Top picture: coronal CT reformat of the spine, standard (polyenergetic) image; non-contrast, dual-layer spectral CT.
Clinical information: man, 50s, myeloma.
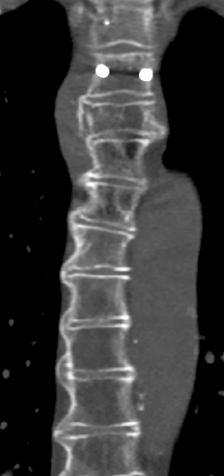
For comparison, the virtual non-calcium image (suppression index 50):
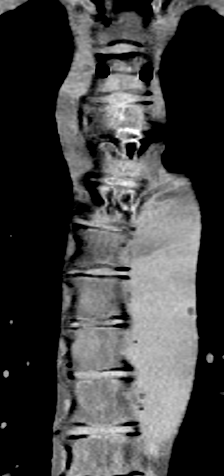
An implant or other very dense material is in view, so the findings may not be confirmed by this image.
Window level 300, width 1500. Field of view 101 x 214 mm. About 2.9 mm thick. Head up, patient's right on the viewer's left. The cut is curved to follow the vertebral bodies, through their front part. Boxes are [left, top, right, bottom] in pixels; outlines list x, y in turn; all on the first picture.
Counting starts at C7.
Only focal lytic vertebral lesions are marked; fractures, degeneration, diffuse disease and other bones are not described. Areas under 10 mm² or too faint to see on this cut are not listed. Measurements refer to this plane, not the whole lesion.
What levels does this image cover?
Vertebrae in view: C7 to T10.
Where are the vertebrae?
C7: [90, 0, 151, 6]
T1: [89, 6, 155, 47]
T2: [83, 52, 153, 97]
T3: [78, 99, 162, 138]
T4: [85, 140, 149, 183]
T5: [75, 179, 143, 230]
T6: [66, 223, 132, 270]
T7: [62, 274, 128, 322]
T8: [58, 323, 132, 373]
T9: [60, 372, 137, 429]
T10: [59, 430, 141, 475]
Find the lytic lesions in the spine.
Focal osteolytic lesion, 7 x 4 mm, at [97, 33, 110, 43].
Focal osteolytic lesion, 12 x 10 mm, at [120, 106, 141, 128]; attenuation near -10 HU.
Focal osteolytic lesion, 16 x 12 mm, at [79, 281, 106, 314]; attenuation near 10 HU.
Focal osteolytic lesion, 21 x 19 mm, outline [93, 328, 108, 328, 112, 332, 108, 344, 115, 359, 110, 366, 95, 369, 83, 366, 72, 349, 79, 338, 79, 332]; attenuation near -10 HU.
Focal osteolytic lesion, 22 x 19 mm, outline [94, 380, 111, 380, 118, 386, 115, 389, 115, 413, 117, 416, 110, 423, 101, 424, 97, 422, 94, 416, 88, 413, 77, 399, 77, 388, 83, 384, 90, 385]; attenuation near -20 HU.
Focal osteolytic lesion, 18 x 13 mm, outline [92, 438, 99, 438, 102, 440, 102, 451, 106, 455, 110, 452, 113, 454, 108, 460, 108, 465, 106, 465, 107, 457, 105, 455, 102, 457, 100, 461, 104, 466, 103, 469, 97, 466, 89, 466, 84, 459, 79, 459, 73, 451, 77, 443, 81, 443, 82, 446, 85, 447]; attenuation near -20 HU.